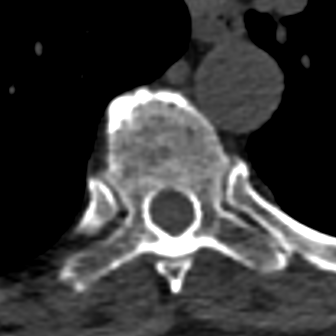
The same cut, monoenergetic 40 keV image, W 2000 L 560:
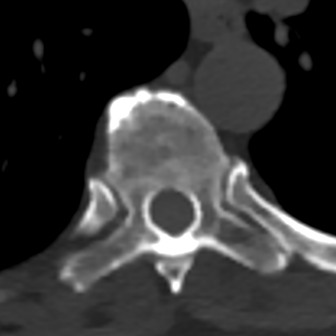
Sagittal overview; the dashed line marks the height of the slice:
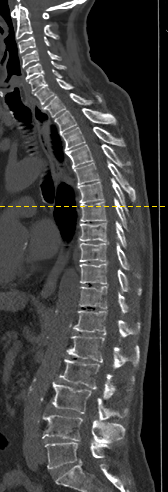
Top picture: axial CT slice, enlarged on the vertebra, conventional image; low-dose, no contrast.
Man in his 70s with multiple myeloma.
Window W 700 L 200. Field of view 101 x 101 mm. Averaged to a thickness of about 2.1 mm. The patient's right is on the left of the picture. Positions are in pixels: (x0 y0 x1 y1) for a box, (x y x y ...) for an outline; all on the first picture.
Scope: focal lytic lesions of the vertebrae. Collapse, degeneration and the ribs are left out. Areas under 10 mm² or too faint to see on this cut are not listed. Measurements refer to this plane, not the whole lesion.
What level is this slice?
The slice cuts parts of T6 and T7.
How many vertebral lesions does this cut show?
No lytic lesion is recorded on this cut.